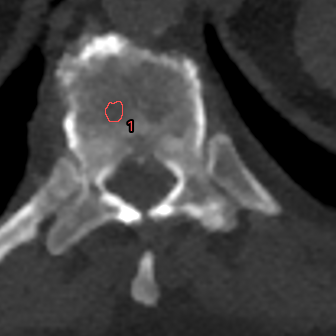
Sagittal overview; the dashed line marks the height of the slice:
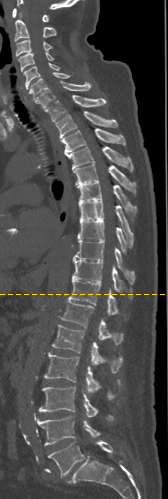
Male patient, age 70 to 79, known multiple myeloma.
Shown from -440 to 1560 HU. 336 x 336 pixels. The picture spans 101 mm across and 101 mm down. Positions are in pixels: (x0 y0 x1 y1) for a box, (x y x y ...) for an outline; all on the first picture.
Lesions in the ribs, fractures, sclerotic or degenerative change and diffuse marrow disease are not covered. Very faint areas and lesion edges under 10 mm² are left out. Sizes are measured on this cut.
First image: transverse CT image centered on the spine, 40 keV virtual monoenergetic image; low-dose, no contrast.
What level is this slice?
Levels in the slice: T10 and T11.
Vertebra: (47 34 235 254).
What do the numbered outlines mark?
1. 0.6 x 0.5 cm focal osteolytic lesion, at (106 102 121 120).